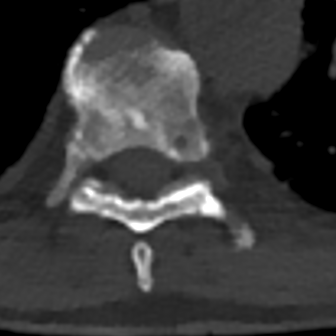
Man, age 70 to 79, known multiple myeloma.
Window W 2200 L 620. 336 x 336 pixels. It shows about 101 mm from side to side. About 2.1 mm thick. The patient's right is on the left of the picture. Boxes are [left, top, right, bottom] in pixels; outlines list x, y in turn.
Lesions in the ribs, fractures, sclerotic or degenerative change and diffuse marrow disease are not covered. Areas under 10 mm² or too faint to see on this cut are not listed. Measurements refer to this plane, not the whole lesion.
Spine CT, axial close-up, monoenergetic 40 keV image; low-dose, no contrast.
Region: thoracic spine.
The vertebra's cross-section is at [66, 47, 251, 245].
Lesions:
| Finding | Size | Location |
|---|---|---|
| osteolytic lesion | 0.4 x 0.3 cm | [174, 136, 186, 147] |